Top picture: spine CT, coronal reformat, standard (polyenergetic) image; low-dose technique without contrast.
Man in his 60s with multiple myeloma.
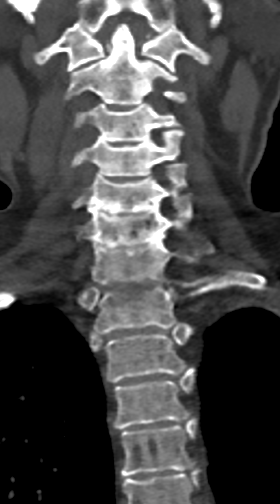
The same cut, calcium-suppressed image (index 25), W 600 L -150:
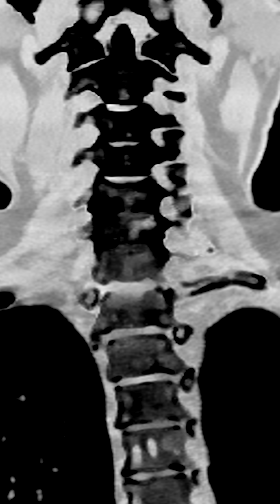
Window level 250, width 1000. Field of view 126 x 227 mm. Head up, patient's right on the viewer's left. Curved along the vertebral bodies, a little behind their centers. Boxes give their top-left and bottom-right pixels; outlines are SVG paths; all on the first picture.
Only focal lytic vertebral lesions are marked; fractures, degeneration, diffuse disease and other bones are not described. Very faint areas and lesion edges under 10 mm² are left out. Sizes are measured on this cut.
Levels shown: C1 to T5.
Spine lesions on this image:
| Finding | Size | Location |
|---|---|---|
| focal osteolytic lesion | 5 x 4 mm | x1=120 y1=91 x2=129 y2=99 |
| focal osteolytic lesion | 5 x 3 mm | x1=139 y1=220 x2=149 y2=227 |
| focal osteolytic lesion | 10 x 4 mm | x1=132 y1=445 x2=141 y2=466 |
| focal osteolytic lesion | 8 x 4 mm | x1=148 y1=439 x2=157 y2=456 |